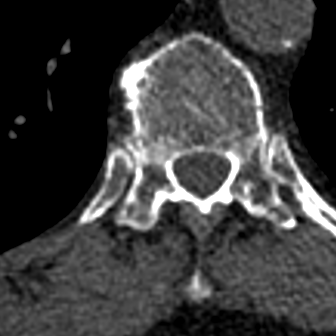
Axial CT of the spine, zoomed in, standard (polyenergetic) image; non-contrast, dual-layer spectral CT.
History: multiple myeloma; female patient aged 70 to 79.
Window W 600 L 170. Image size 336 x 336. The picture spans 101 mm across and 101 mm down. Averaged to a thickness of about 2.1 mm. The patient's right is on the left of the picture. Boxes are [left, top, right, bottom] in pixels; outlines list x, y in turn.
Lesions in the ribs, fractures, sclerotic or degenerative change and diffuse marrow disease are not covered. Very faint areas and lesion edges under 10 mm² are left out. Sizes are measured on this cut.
The slice lies in the thoracic spine.
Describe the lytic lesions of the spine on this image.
Focal osteolytic lesion, 15 x 11 mm, outline [253, 155, 259, 160, 259, 175, 268, 181, 268, 193, 263, 204, 254, 203, 254, 186, 248, 179, 239, 182, 239, 191, 232, 190, 238, 172]; attenuation near 30 HU.